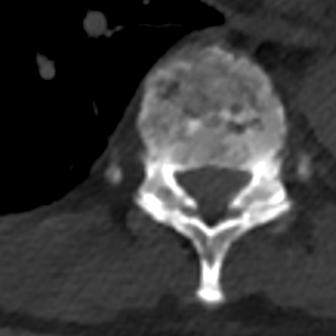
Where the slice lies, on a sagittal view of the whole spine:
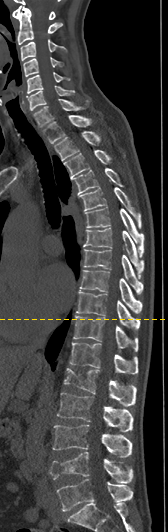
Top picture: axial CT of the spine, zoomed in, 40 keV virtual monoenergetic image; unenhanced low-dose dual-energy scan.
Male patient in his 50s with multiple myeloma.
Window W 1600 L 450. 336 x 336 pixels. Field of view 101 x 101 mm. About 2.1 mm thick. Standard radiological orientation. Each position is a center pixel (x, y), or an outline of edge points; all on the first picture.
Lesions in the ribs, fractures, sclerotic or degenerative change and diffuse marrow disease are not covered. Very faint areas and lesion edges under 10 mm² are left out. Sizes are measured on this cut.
Levels in the slice: T10 and T11.
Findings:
- Osteolytic lesion, 7 x 4 mm, at center (169, 89).
- Osteolytic lesion, 5 x 3 mm, at center (236, 127).